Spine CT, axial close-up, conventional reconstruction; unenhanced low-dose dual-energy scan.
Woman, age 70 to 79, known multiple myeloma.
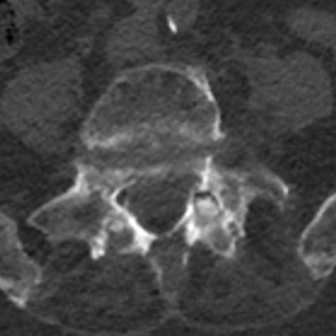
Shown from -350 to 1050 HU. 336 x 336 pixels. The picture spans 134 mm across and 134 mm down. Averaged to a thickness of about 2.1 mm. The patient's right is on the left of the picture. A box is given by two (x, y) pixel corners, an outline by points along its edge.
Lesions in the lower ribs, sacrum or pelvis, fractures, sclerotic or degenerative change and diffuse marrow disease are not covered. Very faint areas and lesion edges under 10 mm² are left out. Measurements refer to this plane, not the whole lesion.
The slice lies in the lumbar spine.
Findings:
[{"label": "osteolytic lesion", "size": "5 x 4 mm", "location": "(117, 82)-(129, 92)"},
{"label": "osteolytic lesion", "size": "5 x 4 mm", "location": "(163, 72)-(176, 81)"},
{"label": "osteolytic lesion", "size": "12 x 6 mm", "location": "(179, 82)-(195, 110)"}]